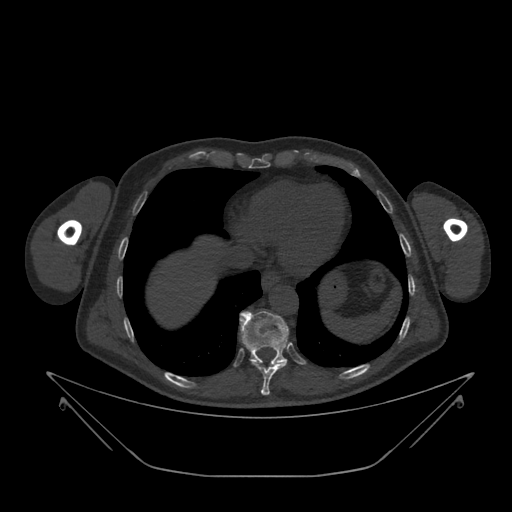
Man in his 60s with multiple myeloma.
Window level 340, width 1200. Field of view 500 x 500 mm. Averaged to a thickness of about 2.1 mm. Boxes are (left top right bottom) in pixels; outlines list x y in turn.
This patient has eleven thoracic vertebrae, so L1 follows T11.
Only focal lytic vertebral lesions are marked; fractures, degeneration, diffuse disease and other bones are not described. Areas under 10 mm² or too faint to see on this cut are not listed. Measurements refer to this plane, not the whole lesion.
CT, axial slice, full field of view, conventional reconstruction; low-dose, no contrast.
The slice lies in the thoracic spine.
Vertebra: (240 311 288 363).
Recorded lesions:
No focal lytic lesion is marked on this image.